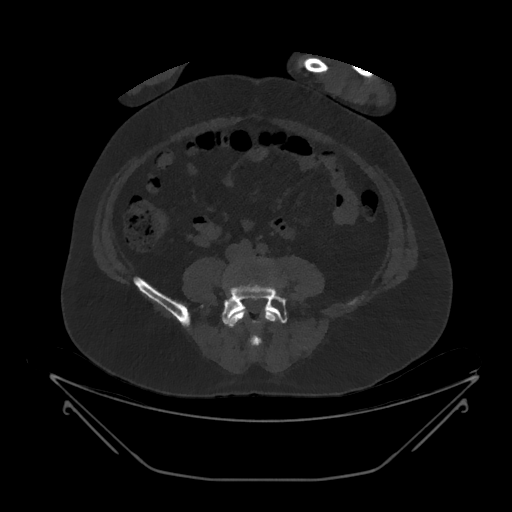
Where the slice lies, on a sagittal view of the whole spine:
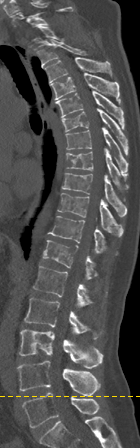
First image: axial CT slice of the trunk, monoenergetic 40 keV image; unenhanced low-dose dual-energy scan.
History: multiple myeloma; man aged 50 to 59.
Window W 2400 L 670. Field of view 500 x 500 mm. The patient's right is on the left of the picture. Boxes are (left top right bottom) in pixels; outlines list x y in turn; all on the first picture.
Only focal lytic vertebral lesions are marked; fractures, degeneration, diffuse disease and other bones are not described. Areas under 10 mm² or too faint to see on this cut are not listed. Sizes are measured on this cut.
The slice cuts parts of L4 and L5.
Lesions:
[{"label": "focal lytic lesion", "size": "21 mm", "location": "(272 300 283 318)"}]